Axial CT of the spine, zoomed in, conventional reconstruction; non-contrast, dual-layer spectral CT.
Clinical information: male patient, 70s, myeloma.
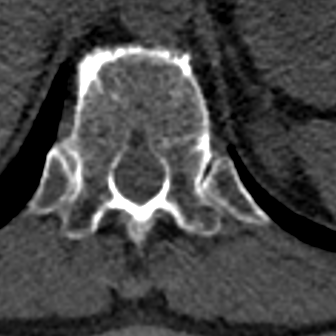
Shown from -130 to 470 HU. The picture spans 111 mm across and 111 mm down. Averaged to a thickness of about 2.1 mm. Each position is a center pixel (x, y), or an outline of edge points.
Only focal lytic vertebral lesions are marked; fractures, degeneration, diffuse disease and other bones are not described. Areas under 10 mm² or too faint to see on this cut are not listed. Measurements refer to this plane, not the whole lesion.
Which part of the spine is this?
Region: thoracic spine.
The slice passes through T12.
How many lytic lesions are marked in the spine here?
One lytic lesion.
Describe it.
Lytic lesion, 10 by 4 mm, at center (181, 187).